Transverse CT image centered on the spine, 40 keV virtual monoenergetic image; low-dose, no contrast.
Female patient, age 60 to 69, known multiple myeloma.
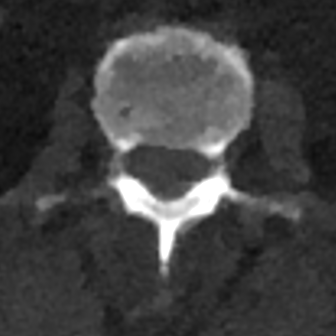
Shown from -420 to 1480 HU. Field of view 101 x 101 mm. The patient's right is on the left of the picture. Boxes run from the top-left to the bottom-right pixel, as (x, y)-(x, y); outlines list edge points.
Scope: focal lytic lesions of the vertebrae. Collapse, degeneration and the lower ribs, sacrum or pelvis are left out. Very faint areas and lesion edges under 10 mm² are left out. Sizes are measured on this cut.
Region: lumbar spine.
Level: L2.
Lesions:
No lytic lesion was outlined on this cut.